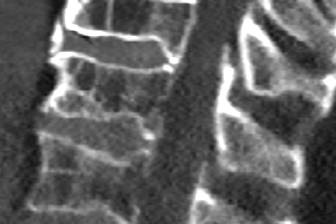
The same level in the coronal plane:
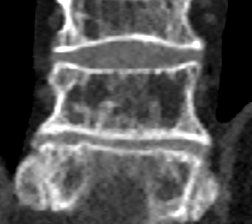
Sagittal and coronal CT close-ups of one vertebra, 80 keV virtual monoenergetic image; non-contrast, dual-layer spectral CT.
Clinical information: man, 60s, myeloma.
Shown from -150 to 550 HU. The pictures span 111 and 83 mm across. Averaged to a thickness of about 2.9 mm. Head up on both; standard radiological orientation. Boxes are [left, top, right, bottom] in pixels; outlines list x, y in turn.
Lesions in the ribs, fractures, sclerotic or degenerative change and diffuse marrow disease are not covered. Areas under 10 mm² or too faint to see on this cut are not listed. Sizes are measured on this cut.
Region: thoracic spine.
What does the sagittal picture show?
Partly visible focal lytic lesion, seen as 2 separate areas, [113, 0, 151, 33] and [87, 0, 106, 29]. 14 x 6 mm focal lytic lesion, at [171, 5, 189, 44]. Focal lytic lesion, 14 x 9 mm, seen as 2 separate areas, of which the first was measured, [98, 71, 124, 111] and [69, 60, 94, 89]. 15 x 7 mm focal lytic lesion, outline [153, 74, 165, 75, 164, 86, 161, 91, 153, 93, 155, 98, 149, 100, 150, 111, 141, 113, 137, 110, 137, 106, 141, 100, 150, 98, 146, 89, 148, 82, 145, 78]. 10 x 6 mm focal lytic lesion, seen as 2 separate areas, of which the first was measured, [54, 173, 71, 204] and [53, 145, 75, 168]. 7 x 4 mm focal lytic lesion, at [125, 163, 142, 180].
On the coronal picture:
Partly visible focal lytic lesion, seen as 2 separate areas, [84, 0, 118, 38] and [125, 0, 145, 24]. 19 x 14 mm focal lytic lesion, seen as 2 separate areas, of which the first was measured, [146, 71, 187, 127] and outline [94, 74, 107, 76, 109, 95, 95, 109, 91, 109, 83, 101, 74, 102, 71, 106, 83, 115, 83, 121, 70, 122, 66, 96, 72, 89, 84, 87]. 10 x 5 mm focal lytic lesion, outline [126, 100, 142, 107, 146, 113, 145, 118, 131, 117, 123, 111, 116, 112, 117, 109, 123, 108]. Focal lytic lesion, 9 x 5 mm, at [65, 159, 80, 186]. 14 x 8 mm focal lytic lesion, outline [181, 163, 187, 168, 187, 178, 181, 184, 180, 193, 166, 200, 156, 197, 155, 192, 161, 186, 159, 178, 169, 178, 176, 182, 181, 178, 182, 174, 179, 170].
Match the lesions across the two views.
Sagittal [137, 74, 165, 113] matches coronal [115, 100, 146, 119]; AP 9 mm, transverse 10 mm, craniocaudal 13 mm.